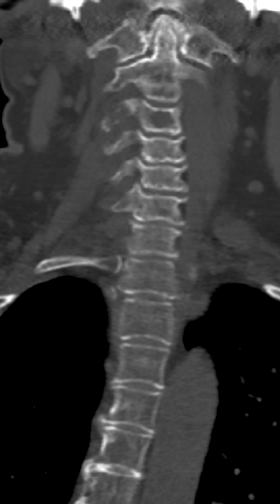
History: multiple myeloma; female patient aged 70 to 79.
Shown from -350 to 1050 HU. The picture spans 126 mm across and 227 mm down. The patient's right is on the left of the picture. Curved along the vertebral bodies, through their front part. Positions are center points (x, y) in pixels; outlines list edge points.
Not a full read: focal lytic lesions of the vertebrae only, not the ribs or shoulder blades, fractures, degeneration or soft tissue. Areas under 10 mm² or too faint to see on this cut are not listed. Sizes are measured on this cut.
Coronal CT reformat of the spine, conventional reconstruction; low-dose technique without contrast.
Levels shown: C1 to T6.
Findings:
| Finding | Size | Location |
|---|---|---|
| focal osteolytic lesion | 4 x 3 mm | center (169, 78) |
| focal osteolytic lesion | 12 x 7 mm | center (159, 119) |
| focal osteolytic lesion | 6 x 3 mm | center (162, 211) |
| focal osteolytic lesion | 6 x 3 mm | center (147, 410) |
| focal osteolytic lesion | 13 x 10 mm | center (117, 449) |